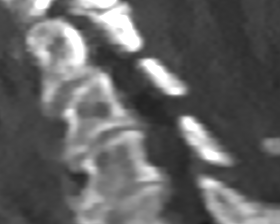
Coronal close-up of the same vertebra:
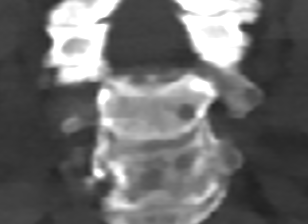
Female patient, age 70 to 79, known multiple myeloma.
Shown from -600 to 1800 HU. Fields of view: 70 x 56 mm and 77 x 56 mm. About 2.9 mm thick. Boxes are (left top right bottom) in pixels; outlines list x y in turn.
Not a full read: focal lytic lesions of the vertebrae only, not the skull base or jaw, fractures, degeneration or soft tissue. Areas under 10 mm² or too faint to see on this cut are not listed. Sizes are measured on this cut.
Spine CT, one level in sagittal and coronal reformats, 40 keV virtual monoenergetic image; low-dose technique without contrast.
Cervical spine.
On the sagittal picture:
| Finding | Size | Location |
|---|---|---|
| osteolytic lesion | 7 by 4 mm | (79 102 107 118) |
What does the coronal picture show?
| Label | Size on this cut | Position |
|---|---|---|
| osteolytic lesion | 4 by 4 mm | (178 104 194 119) |
| osteolytic lesion | 6 by 5 mm | (140 169 162 189) |
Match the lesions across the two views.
The lesion at (79 102 107 118) (sagittal) is the one at (178 104 194 119) (coronal): 7 mm front to back, 4 mm side to side, 4 mm tall.